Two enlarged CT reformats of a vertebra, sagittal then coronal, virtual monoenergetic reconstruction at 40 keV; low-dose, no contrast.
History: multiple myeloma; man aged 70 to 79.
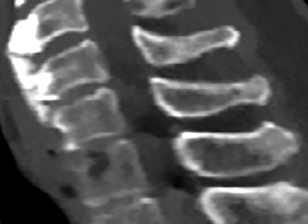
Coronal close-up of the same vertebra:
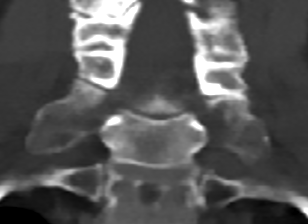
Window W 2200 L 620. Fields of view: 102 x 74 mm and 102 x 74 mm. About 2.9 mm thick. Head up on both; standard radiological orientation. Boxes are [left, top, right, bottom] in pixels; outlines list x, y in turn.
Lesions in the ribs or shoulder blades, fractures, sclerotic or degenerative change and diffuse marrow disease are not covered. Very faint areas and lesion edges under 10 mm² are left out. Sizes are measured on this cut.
Cervical and thoracic spine.
The pictures are centered on C7. Neighbors in view: C4, C5, C6, T1 and T2.
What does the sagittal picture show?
11 x 7 mm osteolytic lesion, at [94, 102, 116, 132]. 10 x 6 mm osteolytic lesion, at [89, 151, 108, 179].
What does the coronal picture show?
Osteolytic lesion, 11 x 8 mm, at [135, 133, 166, 159]. 7 x 7 mm osteolytic lesion, at [138, 182, 160, 203].
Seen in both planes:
The lesion at [94, 102, 116, 132] (sagittal) is the one at [135, 133, 166, 159] (coronal): 7 mm front to back, 10 mm side to side, 10 mm tall.
The lesion at [89, 151, 108, 179] (sagittal) is the one at [138, 182, 160, 203] (coronal): 6 mm front to back, 7 mm side to side, 9 mm tall.